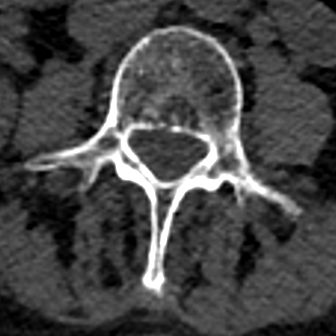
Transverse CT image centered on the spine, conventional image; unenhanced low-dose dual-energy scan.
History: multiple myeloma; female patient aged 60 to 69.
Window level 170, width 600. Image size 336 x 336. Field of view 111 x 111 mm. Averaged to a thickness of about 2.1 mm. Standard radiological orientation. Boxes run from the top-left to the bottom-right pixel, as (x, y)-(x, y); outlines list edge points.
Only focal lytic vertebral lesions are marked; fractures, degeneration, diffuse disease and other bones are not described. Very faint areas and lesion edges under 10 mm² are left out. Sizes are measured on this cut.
The slice lies in the lumbar spine.
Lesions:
[{"label": "osteolytic lesion", "size": "5 x 4 mm", "location": "(143, 82)-(156, 93)"},
{"label": "osteolytic lesion", "size": "14 x 10 mm", "location": "(159, 94)-(198, 128)", "density": "attenuation near 0 HU"}]